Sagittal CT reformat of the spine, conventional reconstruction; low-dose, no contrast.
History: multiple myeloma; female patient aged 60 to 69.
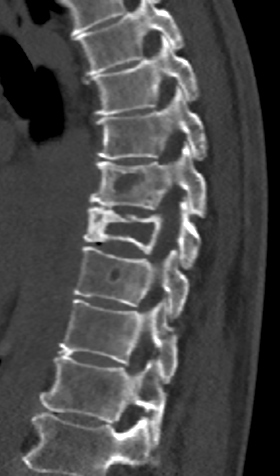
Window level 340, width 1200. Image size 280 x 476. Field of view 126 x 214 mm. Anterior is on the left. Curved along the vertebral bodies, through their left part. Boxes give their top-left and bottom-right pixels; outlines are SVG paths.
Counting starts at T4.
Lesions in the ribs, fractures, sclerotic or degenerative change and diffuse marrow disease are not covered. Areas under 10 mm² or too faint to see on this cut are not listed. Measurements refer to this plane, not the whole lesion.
Vertebrae in view: T4 to L1.
Findings:
| Finding | Size | Location |
|---|---|---|
| focal lytic lesion | 14 x 9 mm | x1=114 y1=173 x2=141 y2=192 |
| focal lytic lesion | 22 x 9 mm | x1=106 y1=222 x2=153 y2=243 |
| focal lytic lesion | 6 x 4 mm | x1=110 y1=269 x2=119 y2=280 |